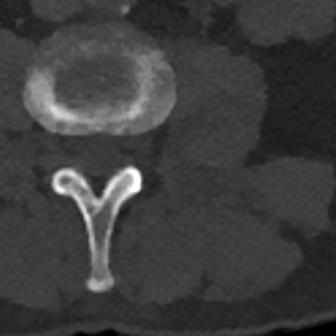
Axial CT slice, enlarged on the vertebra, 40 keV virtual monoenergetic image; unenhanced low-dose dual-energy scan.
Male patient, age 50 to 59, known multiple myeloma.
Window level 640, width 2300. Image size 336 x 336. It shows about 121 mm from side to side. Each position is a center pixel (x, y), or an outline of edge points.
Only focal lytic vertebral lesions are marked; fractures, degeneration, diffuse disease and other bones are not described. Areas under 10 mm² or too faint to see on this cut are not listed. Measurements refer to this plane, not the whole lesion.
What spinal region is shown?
Region: lumbar spine.
This is L3.
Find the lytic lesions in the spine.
No lytic lesion is recorded on this cut.